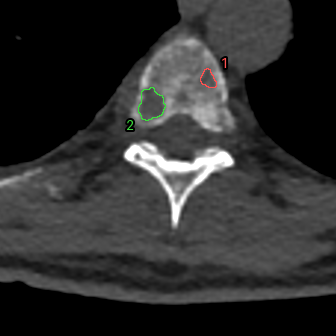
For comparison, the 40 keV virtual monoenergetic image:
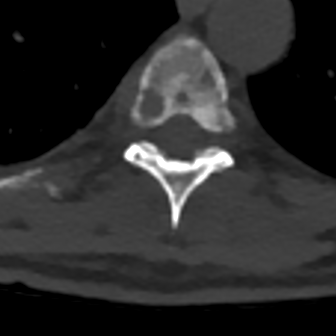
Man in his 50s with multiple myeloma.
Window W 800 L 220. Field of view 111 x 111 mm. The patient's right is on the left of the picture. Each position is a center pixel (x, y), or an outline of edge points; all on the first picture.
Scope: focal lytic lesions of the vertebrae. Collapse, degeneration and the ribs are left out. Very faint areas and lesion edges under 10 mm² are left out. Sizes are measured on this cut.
Top picture: axial CT slice, enlarged on the vertebra, standard (polyenergetic) image; unenhanced low-dose dual-energy scan.
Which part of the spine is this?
Thoracic spine.
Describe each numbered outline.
1. 6 x 4 mm lytic lesion, at center (208, 77).
2. 10 x 8 mm lytic lesion, at center (151, 103).